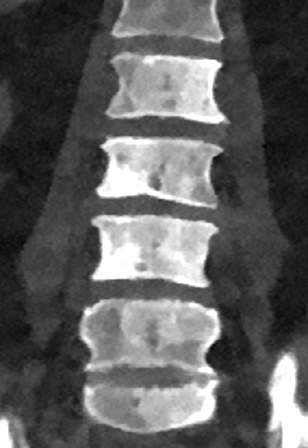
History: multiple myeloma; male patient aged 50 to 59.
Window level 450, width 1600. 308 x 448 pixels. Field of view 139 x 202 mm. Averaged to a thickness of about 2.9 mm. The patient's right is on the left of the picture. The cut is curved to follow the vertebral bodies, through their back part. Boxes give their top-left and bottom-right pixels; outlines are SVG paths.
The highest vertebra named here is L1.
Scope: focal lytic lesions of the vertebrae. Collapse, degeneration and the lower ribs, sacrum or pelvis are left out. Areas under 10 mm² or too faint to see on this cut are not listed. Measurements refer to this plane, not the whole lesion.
Coronal reconstruction of a spine CT, 40 keV virtual monoenergetic image; unenhanced low-dose dual-energy scan.
Levels shown: L1 to L5.
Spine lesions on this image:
Focal osteolytic lesion, 7 by 5 mm, at x1=151 y1=175 x2=161 y2=189. Focal osteolytic lesion, 5 by 3 mm, at x1=147 y1=337 x2=157 y2=345.
Total: two focal osteolytic lesions. Largest: 7 by 5 mm.